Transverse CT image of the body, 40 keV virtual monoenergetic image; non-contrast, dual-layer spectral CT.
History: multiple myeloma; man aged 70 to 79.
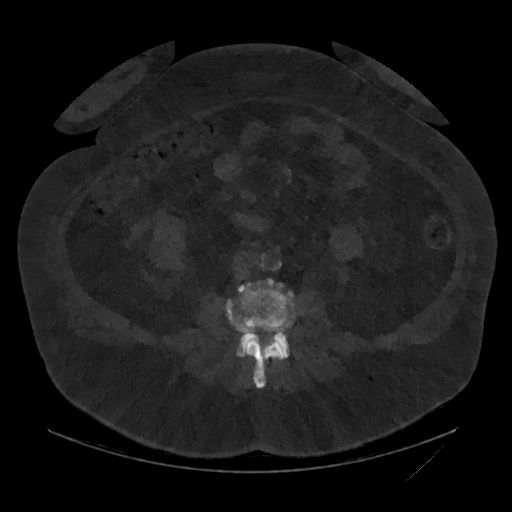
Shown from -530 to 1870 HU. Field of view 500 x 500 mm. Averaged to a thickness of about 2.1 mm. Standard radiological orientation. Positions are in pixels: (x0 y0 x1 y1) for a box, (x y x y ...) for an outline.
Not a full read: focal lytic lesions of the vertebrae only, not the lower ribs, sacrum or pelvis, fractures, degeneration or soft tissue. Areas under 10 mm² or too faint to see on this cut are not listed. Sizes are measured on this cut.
The slice lies in the lumbar spine.
The slice cuts parts of L3 and L4.
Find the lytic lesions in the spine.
No lytic lesion is recorded on this cut.